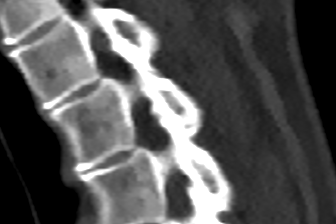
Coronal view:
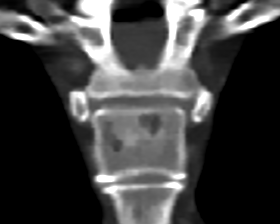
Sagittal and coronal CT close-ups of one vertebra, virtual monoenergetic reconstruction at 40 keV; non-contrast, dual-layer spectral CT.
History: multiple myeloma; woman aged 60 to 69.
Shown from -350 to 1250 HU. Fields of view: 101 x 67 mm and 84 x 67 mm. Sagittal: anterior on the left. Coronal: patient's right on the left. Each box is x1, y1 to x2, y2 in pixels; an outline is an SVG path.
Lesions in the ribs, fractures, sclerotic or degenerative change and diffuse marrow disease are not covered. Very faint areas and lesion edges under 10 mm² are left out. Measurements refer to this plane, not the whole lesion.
Thoracic spine.
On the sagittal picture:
Lytic lesion, 10 by 7 mm, outline M79 109L87 110L92 121H104L108 126H101L91 134H83L77 122Z.
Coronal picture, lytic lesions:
- Lytic lesion, 9 by 5 mm, at x1=104 y1=123 x2=122 y2=152.
- Lytic lesion, 6 by 5 mm, at x1=140 y1=114 x2=159 y2=131.
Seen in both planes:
The lesion at x1=77 y1=109 x2=108 y2=134 (sagittal) is the one at x1=104 y1=123 x2=122 y2=152 (coronal): 9 mm front to back, 6 mm side to side, 9 mm tall.